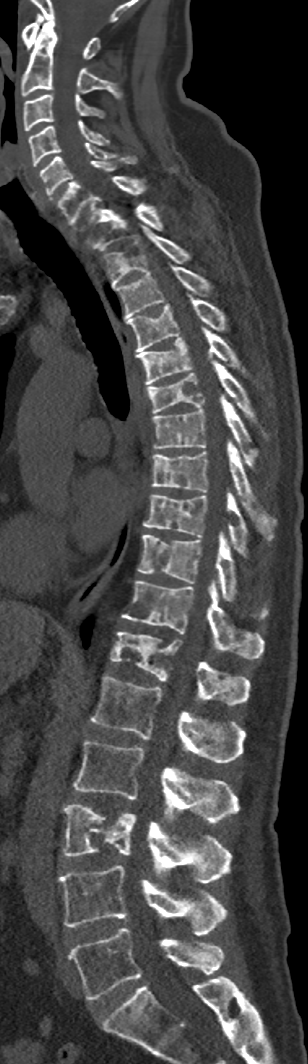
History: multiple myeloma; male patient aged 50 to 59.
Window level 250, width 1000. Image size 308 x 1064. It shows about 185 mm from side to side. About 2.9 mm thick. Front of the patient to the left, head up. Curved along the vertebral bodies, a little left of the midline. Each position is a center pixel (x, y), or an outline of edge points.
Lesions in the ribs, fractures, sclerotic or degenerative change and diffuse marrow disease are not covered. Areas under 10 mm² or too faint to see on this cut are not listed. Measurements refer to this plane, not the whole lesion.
Spine CT, sagittal reformat, conventional image; low-dose technique without contrast.
Levels shown: C1 to L5.
Findings:
Osteolytic lesion, 11 by 9 mm, at center (39, 65).
Osteolytic lesion, 9 by 5 mm, at center (46, 143).
Osteolytic lesion, 18 by 10 mm, seen as 5 separate areas, of which the first was measured, center (125, 248), outline (79, 189) (85, 190) (87, 193) (87, 197) (78, 203) (73, 214) (69, 216) (64, 205) (65, 201) (73, 197), center (87, 219), center (112, 235) and center (102, 204).
Osteolytic lesion, 10 by 5 mm, at center (112, 265).
Osteolytic lesion, 5 by 3 mm, at center (155, 335).
Osteolytic lesion, 6 by 3 mm, at center (172, 329).
Osteolytic lesion, 12 by 7 mm, at center (165, 397).
Osteolytic lesion, 11 by 8 mm, at center (191, 388).
Osteolytic lesion, 6 by 3 mm, at center (202, 436).
Osteolytic lesion, 8 by 6 mm, seen as 2 separate areas, of which the first was measured, center (180, 480) and center (160, 477).
Osteolytic lesion, 10 by 6 mm, seen as 3 separate areas, of which the first was measured, center (196, 507), center (173, 523) and center (160, 519).
Osteolytic lesion, 9 by 6 mm, at center (232, 519).
Osteolytic lesion, 12 by 6 mm, at center (161, 562).
Osteolytic lesion, 19 by 11 mm, at center (140, 605).
Osteolytic lesion, 5 by 3 mm, at center (179, 623).
Osteolytic lesion, 12 by 8 mm, at center (130, 655).
Osteolytic lesion, 14 by 9 mm, seen as 2 separate areas, of which the first was measured, center (160, 660) and center (162, 645).
Osteolytic lesion, 17 by 10 mm, seen as 2 separate areas, of which the first was measured, center (102, 841) and center (105, 822).
Osteolytic lesion, 4 by 4 mm, at center (120, 842).
Osteolytic lesion, 17 by 7 mm, at center (112, 897).